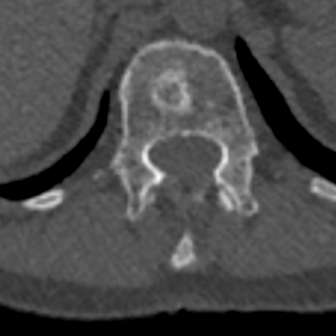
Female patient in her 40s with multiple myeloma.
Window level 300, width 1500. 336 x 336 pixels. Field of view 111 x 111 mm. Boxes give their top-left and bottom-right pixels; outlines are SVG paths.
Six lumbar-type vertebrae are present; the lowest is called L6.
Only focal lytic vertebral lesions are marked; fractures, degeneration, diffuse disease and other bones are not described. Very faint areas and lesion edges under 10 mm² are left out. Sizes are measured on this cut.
Transverse CT image centered on the spine, conventional image; low-dose technique without contrast.
Thoracic and lumbar spine.
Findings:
4 mm focal lytic lesion, at x1=225 y1=96 x2=236 y2=109.
In all, one focal lytic lesion on this image.